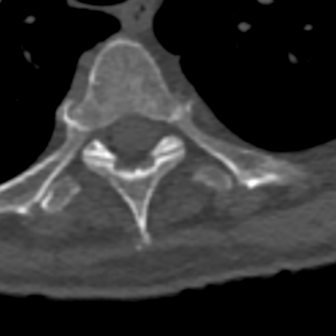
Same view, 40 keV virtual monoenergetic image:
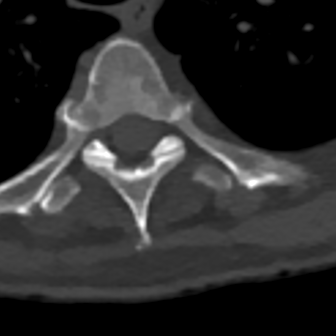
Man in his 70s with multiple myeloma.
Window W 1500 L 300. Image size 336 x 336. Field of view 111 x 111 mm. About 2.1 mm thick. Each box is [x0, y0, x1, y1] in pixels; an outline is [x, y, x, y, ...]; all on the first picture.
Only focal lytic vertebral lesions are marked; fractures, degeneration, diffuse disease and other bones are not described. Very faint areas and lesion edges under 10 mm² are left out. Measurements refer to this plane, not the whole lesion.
First image: spine CT, axial close-up, conventional image; non-contrast, dual-layer spectral CT.
The slice lies in the thoracic spine.
The slice cuts parts of T4 and T5.
Lesions:
- 7 x 4 mm osteolytic lesion, at [92, 82, 107, 103].
- 7 x 5 mm osteolytic lesion, at [141, 75, 161, 95].